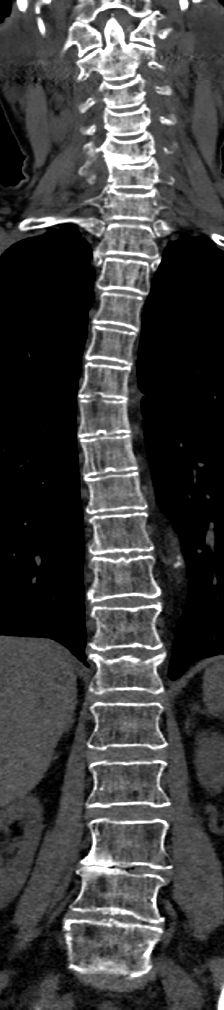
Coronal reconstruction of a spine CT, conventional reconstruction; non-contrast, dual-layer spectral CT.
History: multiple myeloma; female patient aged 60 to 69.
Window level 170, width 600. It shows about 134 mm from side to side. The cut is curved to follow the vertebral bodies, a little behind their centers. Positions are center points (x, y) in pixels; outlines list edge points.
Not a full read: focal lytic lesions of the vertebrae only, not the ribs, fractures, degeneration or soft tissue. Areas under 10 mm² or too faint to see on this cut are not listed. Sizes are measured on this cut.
The image shows C1 to L5.
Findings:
- Focal osteolytic lesion, 6 x 3 mm, at center (107, 91).
- Focal osteolytic lesion, 8 x 6 mm, at center (133, 89).
- Focal osteolytic lesion, 9 x 6 mm, at center (143, 145).
- Focal osteolytic lesion, 6 x 4 mm, at center (148, 170).
- Focal osteolytic lesion, 7 x 4 mm, at center (106, 279).
- Focal osteolytic lesion, 7 x 3 mm, at center (142, 281).
- Focal osteolytic lesion, 15 x 6 mm, at center (96, 342); attenuation near 0 HU.
- Focal osteolytic lesion, 8 x 4 mm, at center (94, 386).
- Focal osteolytic lesion, 8 x 3 mm, at center (94, 407).
- Focal osteolytic lesion, 11 x 3 mm, seen as 2 separate areas, of which the first was measured, center (95, 462) and center (102, 464).
- Focal osteolytic lesion, 9 x 5 mm, at center (129, 525); attenuation near 30 HU.
- Focal osteolytic lesion, 5 x 3 mm, at center (113, 585).
- Focal osteolytic lesion, 18 x 11 mm, at center (140, 577); attenuation near 30 HU.
- Focal osteolytic lesion, 6 x 4 mm, at center (95, 740).
- Focal osteolytic lesion, 10 x 4 mm, at center (118, 734).
- Focal osteolytic lesion, 7 x 3 mm, at center (99, 783).
- Focal osteolytic lesion, 6 x 3 mm, at center (133, 793).
- Focal osteolytic lesion, 7 x 4 mm, at center (101, 829).
- Focal osteolytic lesion, 6 x 4 mm, at center (167, 860).
- Focal osteolytic lesion, 8 x 6 mm, seen as 3 separate areas, of which the first was measured, center (100, 901), center (124, 882) and center (101, 880).
- Focal osteolytic lesion, 10 x 8 mm, at center (91, 931); attenuation near -50 HU.
- Focal osteolytic lesion, 8 x 4 mm, at center (112, 950).
- Focal osteolytic lesion, 13 x 10 mm, at center (133, 938); attenuation near 60 HU.